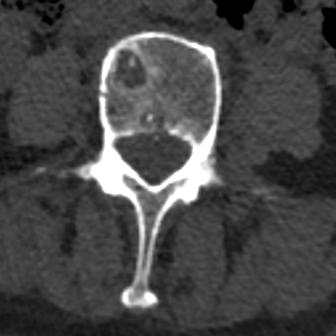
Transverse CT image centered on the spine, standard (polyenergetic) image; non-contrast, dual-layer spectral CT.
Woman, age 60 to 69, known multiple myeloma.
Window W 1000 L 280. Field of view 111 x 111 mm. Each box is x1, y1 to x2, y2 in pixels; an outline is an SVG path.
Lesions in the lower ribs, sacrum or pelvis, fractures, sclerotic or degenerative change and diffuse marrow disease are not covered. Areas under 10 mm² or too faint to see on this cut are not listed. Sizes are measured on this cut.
Lumbar spine.
Vertebra: x1=74 y1=32 x2=220 y2=307.
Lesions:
Osteolytic lesion, 13 x 9 mm, at x1=115 y1=51 x2=144 y2=87; about 40 HU inside.
Summary: one osteolytic lesion.